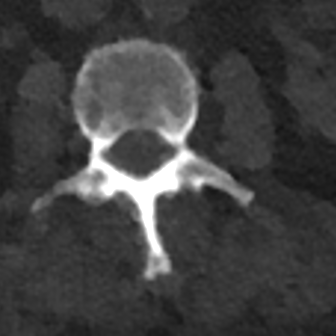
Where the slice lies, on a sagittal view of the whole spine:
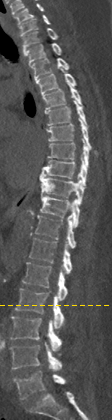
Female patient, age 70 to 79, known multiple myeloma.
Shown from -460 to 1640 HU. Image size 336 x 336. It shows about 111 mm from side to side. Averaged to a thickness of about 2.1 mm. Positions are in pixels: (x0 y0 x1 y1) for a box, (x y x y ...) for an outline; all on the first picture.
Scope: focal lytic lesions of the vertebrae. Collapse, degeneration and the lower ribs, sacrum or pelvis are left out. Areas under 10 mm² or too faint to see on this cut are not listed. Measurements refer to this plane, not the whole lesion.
First image: transverse CT image centered on the spine, virtual monoenergetic reconstruction at 40 keV; low-dose technique without contrast.
Level: L2.
L2 lies at (34 41 250 275).
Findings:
Osteolytic lesion, 9 by 5 mm, outline (93 100 102 107 99 125 96 128 92 128 86 119 89 104).
Total: one osteolytic lesion.